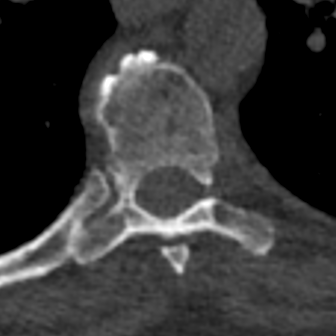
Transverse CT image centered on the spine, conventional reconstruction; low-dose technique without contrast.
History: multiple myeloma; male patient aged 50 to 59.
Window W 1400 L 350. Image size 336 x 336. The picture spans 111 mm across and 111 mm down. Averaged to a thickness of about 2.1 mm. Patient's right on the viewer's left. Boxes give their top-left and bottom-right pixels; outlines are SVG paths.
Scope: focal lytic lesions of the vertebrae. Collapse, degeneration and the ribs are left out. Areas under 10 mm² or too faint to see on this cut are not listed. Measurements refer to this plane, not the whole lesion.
The slice lies in the thoracic spine.
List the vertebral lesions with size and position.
[{"label": "focal lytic lesion", "size": "7 by 3 mm", "location": "in 2 parts (size of the first), x1=150 y1=87 x2=170 y2=97 and x1=168 y1=73 x2=184 y2=85"},
{"label": "focal lytic lesion", "size": "6 by 4 mm", "location": "x1=165 y1=116 x2=178 y2=133"}]